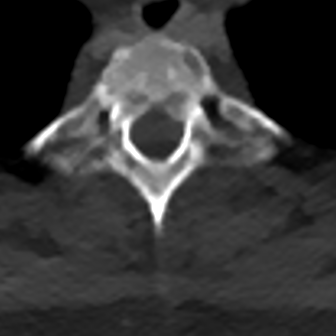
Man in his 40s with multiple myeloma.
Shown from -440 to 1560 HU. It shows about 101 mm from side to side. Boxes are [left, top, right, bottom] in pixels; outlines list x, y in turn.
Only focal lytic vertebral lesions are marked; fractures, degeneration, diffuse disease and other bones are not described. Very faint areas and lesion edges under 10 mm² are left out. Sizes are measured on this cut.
Axial CT slice, enlarged on the vertebra, monoenergetic 40 keV image; low-dose technique without contrast.
Thoracic spine.
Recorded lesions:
7 x 4 mm osteolytic lesion, at [184, 53, 199, 73].
In all, one osteolytic lesion on this image.